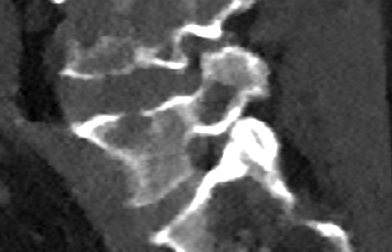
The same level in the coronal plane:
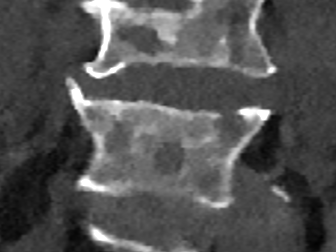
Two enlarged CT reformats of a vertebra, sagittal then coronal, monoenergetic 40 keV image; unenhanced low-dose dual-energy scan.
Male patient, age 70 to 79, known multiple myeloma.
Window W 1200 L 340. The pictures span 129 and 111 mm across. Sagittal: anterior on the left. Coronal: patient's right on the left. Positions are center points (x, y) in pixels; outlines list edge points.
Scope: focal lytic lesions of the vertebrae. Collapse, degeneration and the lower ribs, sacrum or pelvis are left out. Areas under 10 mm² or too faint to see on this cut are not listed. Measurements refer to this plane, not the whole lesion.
The pictures show the lumbar spine.
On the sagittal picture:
- Partly shown osteolytic lesion, in 2 parts, outline (131, 0) (180, 0) (178, 5) (186, 16) (179, 25) (166, 32) (166, 41) (172, 45) (167, 59) (158, 56) (164, 48) (164, 41) (144, 44) (140, 38) (135, 38) (131, 21) (126, 18) (131, 13) and outline (66, 0) (110, 0) (113, 4) (110, 10) (113, 14) (110, 17) (112, 26) (109, 33) (99, 36) (90, 47) (83, 48) (75, 37) (75, 19) (65, 5).
- 16 x 10 mm osteolytic lesion, outline (129, 114) (149, 117) (151, 125) (147, 130) (147, 138) (132, 148) (121, 148) (110, 142) (105, 133) (117, 129) (120, 119).
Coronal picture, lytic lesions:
15 x 8 mm osteolytic lesion, outline (123, 26) (128, 28) (144, 26) (154, 30) (159, 44) (153, 55) (138, 50) (132, 43) (121, 40) (116, 31).
Partly shown osteolytic lesion, outline (229, 0) (242, 0) (248, 8) (248, 20) (242, 30) (235, 34) (232, 33) (233, 28) (227, 20) (221, 22) (217, 20) (217, 12) (224, 10).
12 x 9 mm osteolytic lesion, outline (172, 141) (180, 143) (183, 149) (183, 160) (179, 169) (163, 173) (155, 168) (155, 154) (164, 143).
11 x 10 mm osteolytic lesion, outline (224, 113) (239, 115) (248, 127) (230, 146) (222, 144) (219, 138) (220, 130) (217, 123).
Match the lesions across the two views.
The lesion at center (128, 131) (sagittal) is the one at center (232, 129) (coronal): 15 mm front to back, 10 mm side to side, 11 mm tall.